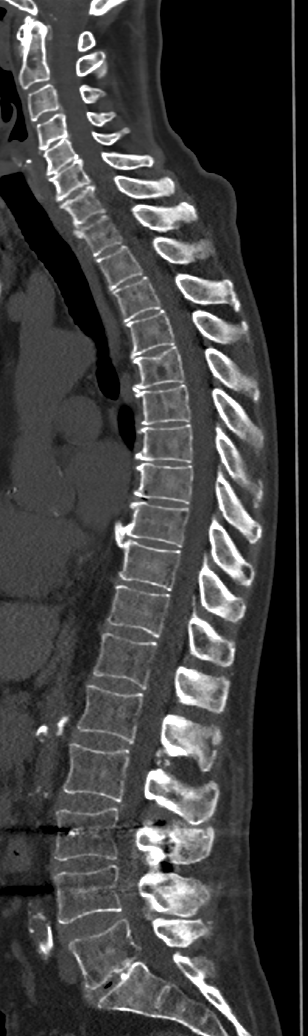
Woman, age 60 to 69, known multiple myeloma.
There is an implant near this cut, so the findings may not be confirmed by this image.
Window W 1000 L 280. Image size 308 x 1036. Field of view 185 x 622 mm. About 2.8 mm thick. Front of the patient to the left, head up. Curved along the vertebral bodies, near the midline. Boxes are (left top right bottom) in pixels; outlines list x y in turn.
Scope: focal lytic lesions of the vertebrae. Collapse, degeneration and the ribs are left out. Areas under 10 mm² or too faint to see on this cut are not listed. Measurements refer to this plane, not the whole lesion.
Sagittal reconstruction of a spine CT, conventional reconstruction; unenhanced low-dose dual-energy scan.
Levels shown: C1 to L5.
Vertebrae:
C1: (17 16 95 51); C2: (19 20 106 88); C3: (28 84 103 120); C4: (37 113 114 149); C5: (44 129 127 174); C6: (49 153 153 201); C7: (60 176 173 226); T1: (75 203 197 255); T2: (97 238 211 288); T3: (113 275 239 322); T4: (127 310 247 356); T5: (133 347 259 400); T6: (136 384 262 445); T7: (136 424 262 505); T8: (134 463 261 543); T9: (118 501 254 585); T10: (115 526 245 621); T11: (108 586 234 665); T12: (93 632 228 711); L1: (78 686 220 770); L2: (64 745 217 823); L3: (54 808 212 863); L4: (54 866 208 923); L5: (69 918 206 988)
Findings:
| Label | Size on this cut | Position |
|---|---|---|
| focal osteolytic lesion | 9 mm | (28 55 35 68) |
| focal osteolytic lesion | 5 mm | (76 173 83 180) |
| focal osteolytic lesion | 6 mm | (75 202 84 209) |
| focal osteolytic lesion | 8 mm | (157 366 166 377) |
| focal osteolytic lesion | 10 mm | (150 437 156 453) |
| focal osteolytic lesion | 6 mm | (153 471 158 480) |
| focal osteolytic lesion | 6 mm | (166 573 170 583) |
| focal osteolytic lesion | 6 mm | (81 954 87 962) |
| focal osteolytic lesion | 9 mm | (89 971 100 983) |